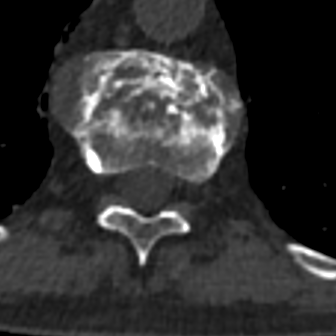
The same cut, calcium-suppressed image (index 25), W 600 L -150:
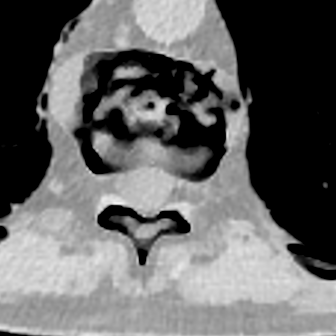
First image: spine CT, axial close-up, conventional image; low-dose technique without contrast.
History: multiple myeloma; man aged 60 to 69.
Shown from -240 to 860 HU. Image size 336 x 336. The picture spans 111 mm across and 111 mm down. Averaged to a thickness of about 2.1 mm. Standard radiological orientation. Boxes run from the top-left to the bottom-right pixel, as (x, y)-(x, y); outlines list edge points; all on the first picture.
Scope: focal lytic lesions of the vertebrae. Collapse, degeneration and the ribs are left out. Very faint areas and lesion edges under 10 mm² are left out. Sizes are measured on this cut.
Region: thoracic spine.
The vertebra's cross-section is at (71, 55)-(236, 264).
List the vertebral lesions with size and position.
[{"label": "lytic lesion", "size": "8 mm", "location": "(95, 132)-(109, 156)"}]